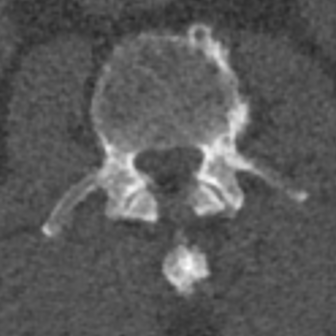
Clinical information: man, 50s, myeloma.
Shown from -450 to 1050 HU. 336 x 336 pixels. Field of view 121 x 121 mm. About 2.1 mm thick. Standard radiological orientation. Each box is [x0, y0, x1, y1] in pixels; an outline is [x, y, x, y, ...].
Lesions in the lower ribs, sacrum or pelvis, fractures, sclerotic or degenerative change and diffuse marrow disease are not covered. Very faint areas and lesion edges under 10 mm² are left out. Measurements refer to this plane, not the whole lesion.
Axial CT slice, enlarged on the vertebra, conventional reconstruction; low-dose technique without contrast.
Region: lumbar spine.
The slice cuts parts of L2 and L3.
Lesions:
| Finding | Size | Location |
|---|---|---|
| focal osteolytic lesion | 22 x 15 mm | [100, 61, 147, 122] |
| focal osteolytic lesion | 7 x 4 mm | [143, 53, 156, 67] |
| focal osteolytic lesion | 8 x 5 mm | [203, 90, 224, 103] |